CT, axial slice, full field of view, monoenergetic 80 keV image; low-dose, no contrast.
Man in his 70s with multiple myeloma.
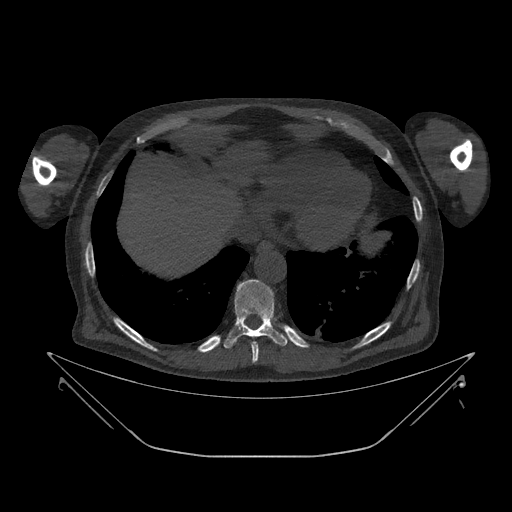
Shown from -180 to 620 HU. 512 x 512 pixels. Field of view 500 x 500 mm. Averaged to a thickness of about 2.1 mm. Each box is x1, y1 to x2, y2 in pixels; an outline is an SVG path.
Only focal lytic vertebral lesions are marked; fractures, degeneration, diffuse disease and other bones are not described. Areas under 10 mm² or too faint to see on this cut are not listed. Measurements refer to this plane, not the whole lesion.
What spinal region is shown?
The slice lies in the thoracic spine.
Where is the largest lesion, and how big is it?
No lytic lesion is recorded on this cut.